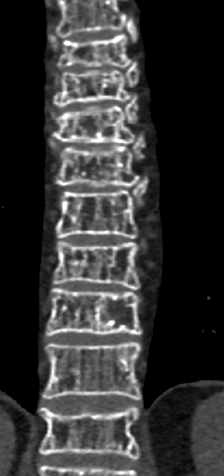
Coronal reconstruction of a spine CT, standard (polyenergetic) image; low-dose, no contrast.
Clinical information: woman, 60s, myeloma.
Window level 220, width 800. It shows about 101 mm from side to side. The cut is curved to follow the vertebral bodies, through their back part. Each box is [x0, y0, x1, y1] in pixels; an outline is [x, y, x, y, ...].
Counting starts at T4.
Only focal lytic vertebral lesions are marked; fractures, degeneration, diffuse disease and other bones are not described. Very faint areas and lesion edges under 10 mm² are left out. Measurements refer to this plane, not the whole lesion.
Levels shown: T4 to L2.
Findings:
0.6 x 0.3 cm osteolytic lesion, in 2 parts (size of the first), [77, 4, 84, 16] and [107, 17, 118, 25].
0.7 x 0.5 cm osteolytic lesion, at [74, 47, 88, 57].
0.6 x 0.3 cm osteolytic lesion, at [109, 48, 118, 59].
1.0 x 0.5 cm osteolytic lesion, in 2 parts (size of the first), [80, 79, 95, 94] and [104, 87, 116, 94].
1.0 x 0.6 cm osteolytic lesion, in 2 parts (size of the first), [80, 116, 96, 136] and [104, 127, 113, 135]; attenuation near 30 HU.
1.0 x 0.8 cm osteolytic lesion, in 3 parts (size of the first), [78, 157, 96, 177], [65, 168, 72, 179] and [102, 159, 111, 167]; attenuation near 10 HU.
0.4 x 0.3 cm osteolytic lesion, at [121, 153, 127, 162].
0.6 x 0.3 cm osteolytic lesion, at [121, 173, 133, 180].
1.5 x 0.6 cm osteolytic lesion, in 4 parts (size of the first), [81, 197, 94, 229], [103, 202, 112, 216], [63, 216, 70, 226] and [126, 224, 133, 233]; attenuation near -10 HU.
1.4 x 0.7 cm osteolytic lesion, in 3 parts (size of the first), [111, 248, 127, 278], [65, 251, 81, 260] and [101, 267, 107, 278]; attenuation near -20 HU.
1.6 x 1.3 cm osteolytic lesion, in 2 parts (size of the first), [102, 298, 132, 327] and [56, 300, 79, 324]; attenuation near 10 HU.
0.8 x 0.6 cm osteolytic lesion, in 3 parts (size of the first), [59, 373, 75, 389], [114, 367, 126, 379] and [67, 359, 77, 368].
1.1 x 0.7 cm osteolytic lesion, at [54, 422, 68, 445]; attenuation near -20 HU.
1.1 x 0.5 cm osteolytic lesion, at [115, 419, 125, 442].